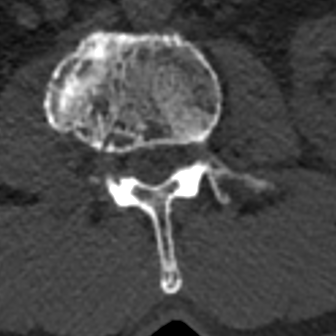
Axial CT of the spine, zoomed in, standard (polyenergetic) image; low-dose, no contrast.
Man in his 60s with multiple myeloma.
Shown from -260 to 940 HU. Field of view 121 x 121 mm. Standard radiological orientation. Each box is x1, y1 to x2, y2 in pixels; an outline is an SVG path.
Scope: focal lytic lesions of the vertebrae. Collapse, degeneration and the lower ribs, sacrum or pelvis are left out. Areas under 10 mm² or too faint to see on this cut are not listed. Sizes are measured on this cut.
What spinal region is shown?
Lumbar spine.
Vertebra: x1=44 y1=30 x2=268 y2=292.
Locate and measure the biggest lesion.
Focal lytic lesion, 0.9 x 0.4 cm, at x1=104 y1=133 x2=129 y2=146.
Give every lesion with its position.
Focal lytic lesion, 0.6 x 0.5 cm, at x1=95 y1=98 x2=108 y2=113.
Focal lytic lesion, 0.9 x 0.4 cm, at x1=104 y1=133 x2=129 y2=146.
Focal lytic lesion, 0.5 x 0.4 cm, at x1=136 y1=49 x2=149 y2=62.
Focal lytic lesion, 0.7 x 0.6 cm, at x1=144 y1=122 x2=162 y2=139.